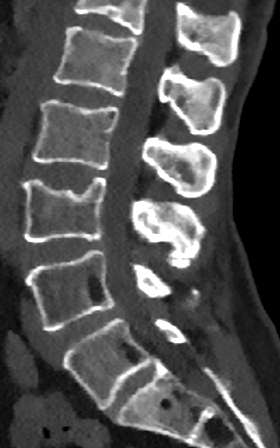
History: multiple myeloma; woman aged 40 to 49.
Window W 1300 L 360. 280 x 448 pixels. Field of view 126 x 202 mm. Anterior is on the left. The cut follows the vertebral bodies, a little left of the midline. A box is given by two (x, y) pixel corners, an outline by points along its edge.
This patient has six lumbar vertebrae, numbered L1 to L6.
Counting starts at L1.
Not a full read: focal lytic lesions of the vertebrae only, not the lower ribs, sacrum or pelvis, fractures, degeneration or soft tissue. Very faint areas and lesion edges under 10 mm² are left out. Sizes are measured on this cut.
Sagittal CT reformat of the spine, monoenergetic 40 keV image; non-contrast, dual-layer spectral CT.
The image shows L1 to L6.
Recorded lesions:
- Osteolytic lesion, 4 mm, at (63, 63)-(71, 70).
- Osteolytic lesion, 7 mm, at (93, 134)-(106, 141).
- Osteolytic lesion, 10 mm, at (178, 162)-(191, 181).
- Osteolytic lesion, 15 mm, at (30, 186)-(45, 219).
- Osteolytic lesion, 14 mm, at (88, 274)-(103, 303).
- Osteolytic lesion, 13 mm, at (118, 340)-(139, 363).